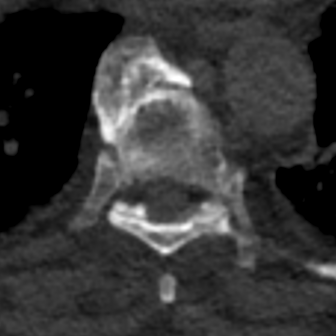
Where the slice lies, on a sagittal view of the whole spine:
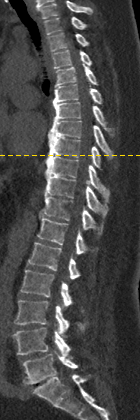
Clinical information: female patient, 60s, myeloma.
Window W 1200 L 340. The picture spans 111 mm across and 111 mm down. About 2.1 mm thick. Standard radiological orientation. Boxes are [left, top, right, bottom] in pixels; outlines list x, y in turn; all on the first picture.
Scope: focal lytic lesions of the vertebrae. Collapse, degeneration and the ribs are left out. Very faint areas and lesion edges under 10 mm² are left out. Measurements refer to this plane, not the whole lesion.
First image: transverse CT image centered on the spine, conventional reconstruction; low-dose technique without contrast.
Levels in the slice: T7, T8 and T9.
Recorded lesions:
No focal lytic lesion is marked on this image.